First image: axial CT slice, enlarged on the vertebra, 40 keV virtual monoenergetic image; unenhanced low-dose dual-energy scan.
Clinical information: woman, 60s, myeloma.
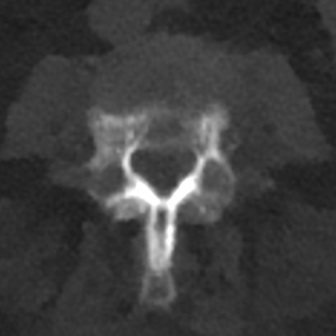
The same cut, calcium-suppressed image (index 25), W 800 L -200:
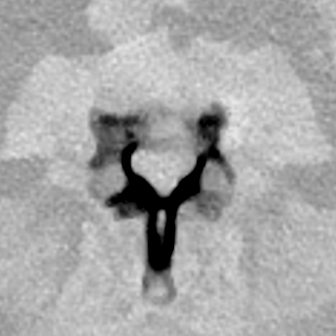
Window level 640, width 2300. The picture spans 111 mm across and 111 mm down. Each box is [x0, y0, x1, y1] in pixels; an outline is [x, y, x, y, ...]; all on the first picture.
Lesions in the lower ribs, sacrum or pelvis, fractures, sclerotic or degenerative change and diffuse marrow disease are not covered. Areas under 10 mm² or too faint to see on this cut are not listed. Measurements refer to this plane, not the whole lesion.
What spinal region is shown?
Region: lumbar spine.
The slice cuts parts of L3 and L4.
The vertebra's cross-section is at [73, 107, 242, 304].
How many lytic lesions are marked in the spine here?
One focal osteolytic lesion.
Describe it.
- 1.1 x 0.6 cm focal osteolytic lesion, at [148, 118, 181, 137].